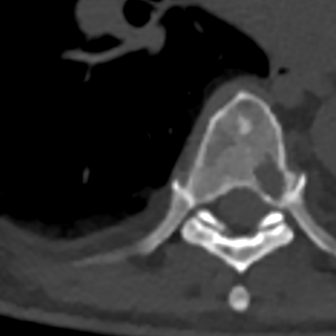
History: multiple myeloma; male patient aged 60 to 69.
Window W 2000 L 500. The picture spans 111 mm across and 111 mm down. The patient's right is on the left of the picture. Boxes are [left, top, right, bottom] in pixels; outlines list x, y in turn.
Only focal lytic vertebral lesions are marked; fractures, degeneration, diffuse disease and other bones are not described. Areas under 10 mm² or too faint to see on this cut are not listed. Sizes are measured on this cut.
Spine CT, axial close-up, 40 keV virtual monoenergetic image; low-dose, no contrast.
Region: thoracic spine.
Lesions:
| Finding | Size | Location |
|---|---|---|
| lytic lesion | 13 by 8 mm | outline [217, 128, 223, 129, 231, 136, 234, 144, 224, 148, 214, 164, 209, 165, 207, 164, 207, 146, 213, 145, 221, 137, 215, 131] |
| lytic lesion | 15 by 8 mm | outline [266, 154, 271, 157, 275, 167, 283, 175, 280, 196, 265, 193, 253, 173, 253, 170, 264, 161] |